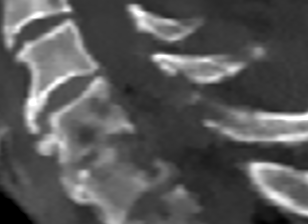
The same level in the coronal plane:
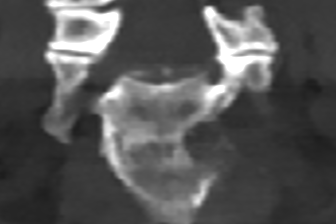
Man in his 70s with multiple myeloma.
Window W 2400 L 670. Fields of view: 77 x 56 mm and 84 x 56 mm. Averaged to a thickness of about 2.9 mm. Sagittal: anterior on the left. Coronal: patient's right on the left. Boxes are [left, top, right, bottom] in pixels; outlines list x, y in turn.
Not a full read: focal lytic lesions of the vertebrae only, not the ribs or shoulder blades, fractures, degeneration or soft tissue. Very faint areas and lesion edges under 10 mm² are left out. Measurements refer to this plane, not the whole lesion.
Two enlarged CT reformats of a vertebra, sagittal then coronal, 40 keV virtual monoenergetic image; unenhanced low-dose dual-energy scan.
The pictures show the cervical and thoracic spine.
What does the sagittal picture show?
| Label | Size on this cut | Position |
|---|---|---|
| focal lytic lesion | 14 by 8 mm | in 2 parts (size of the first), outline [116, 134, 148, 136, 145, 146, 155, 155, 152, 160, 156, 170, 154, 176, 134, 168, 126, 160, 126, 149, 134, 148, 136, 144, 111, 142] and [79, 128, 96, 143] |
| focal lytic lesion | 7 by 5 mm | [90, 98, 116, 118] |
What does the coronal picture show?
| Finding | Size | Location |
|---|---|---|
| focal lytic lesion | 7 by 4 mm | [168, 102, 195, 120] |
| focal lytic lesion | 15 by 12 mm | [185, 114, 238, 171] |
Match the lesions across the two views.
The lesion at [90, 98, 116, 118] (sagittal) is the one at [168, 102, 195, 120] (coronal): 7 mm front to back, 7 mm side to side, 5 mm tall.